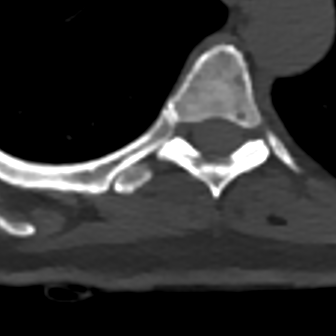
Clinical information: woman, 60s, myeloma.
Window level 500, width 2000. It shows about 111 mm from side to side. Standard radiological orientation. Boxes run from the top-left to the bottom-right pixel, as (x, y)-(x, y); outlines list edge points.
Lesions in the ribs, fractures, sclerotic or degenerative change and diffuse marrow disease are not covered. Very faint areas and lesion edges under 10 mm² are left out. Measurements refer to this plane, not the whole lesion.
Transverse CT image centered on the spine, 40 keV virtual monoenergetic image; unenhanced low-dose dual-energy scan.
Region: thoracic spine.
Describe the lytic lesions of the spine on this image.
No lytic lesion is recorded on this cut.